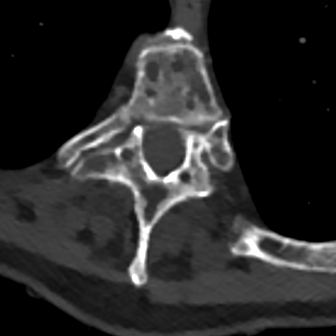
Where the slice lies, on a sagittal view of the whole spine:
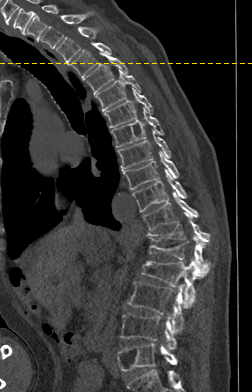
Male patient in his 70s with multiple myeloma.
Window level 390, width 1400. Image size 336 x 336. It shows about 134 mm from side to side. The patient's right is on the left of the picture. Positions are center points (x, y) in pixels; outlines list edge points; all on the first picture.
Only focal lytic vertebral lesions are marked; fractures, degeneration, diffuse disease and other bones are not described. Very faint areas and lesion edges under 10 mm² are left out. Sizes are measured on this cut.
First image: axial CT slice, enlarged on the vertebra, monoenergetic 40 keV image; non-contrast, dual-layer spectral CT.
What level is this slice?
The slice cuts parts of T3 and T4.
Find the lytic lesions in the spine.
0.8 x 0.5 cm lytic lesion, at center (151, 71).
0.5 x 0.3 cm lytic lesion, at center (150, 93).
1.4 x 0.8 cm lytic lesion, in 2 parts (size of the first), outline (194, 70) (199, 72) (209, 94) (209, 100) (205, 103) (195, 95) (190, 97) (188, 93) (191, 89) (189, 82) and center (180, 63).
1.3 x 0.9 cm lytic lesion, outline (147, 187) (160, 187) (165, 190) (165, 197) (156, 204) (150, 217) (147, 216) (145, 210) (147, 198) (142, 192).